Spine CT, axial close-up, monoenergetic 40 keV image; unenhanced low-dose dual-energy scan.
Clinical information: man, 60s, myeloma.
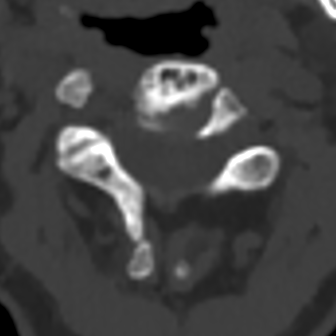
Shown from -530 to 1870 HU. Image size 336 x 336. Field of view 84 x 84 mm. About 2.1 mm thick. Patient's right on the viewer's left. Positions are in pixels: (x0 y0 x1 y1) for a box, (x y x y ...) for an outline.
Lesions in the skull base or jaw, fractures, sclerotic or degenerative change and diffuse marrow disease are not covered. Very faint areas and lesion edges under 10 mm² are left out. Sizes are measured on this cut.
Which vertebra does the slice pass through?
Levels in the slice: C2 and C3.
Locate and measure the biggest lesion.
No focal lytic lesion is marked on this image.